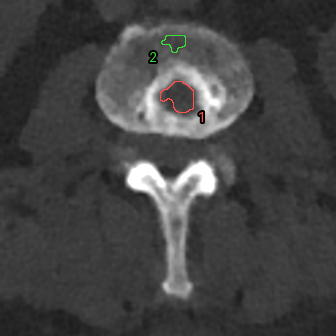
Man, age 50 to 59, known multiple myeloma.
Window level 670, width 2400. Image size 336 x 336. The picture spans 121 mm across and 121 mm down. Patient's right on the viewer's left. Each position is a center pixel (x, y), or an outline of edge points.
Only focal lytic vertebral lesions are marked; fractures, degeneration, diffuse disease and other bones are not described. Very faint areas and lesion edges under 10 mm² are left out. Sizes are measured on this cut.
Transverse CT image centered on the spine, 40 keV virtual monoenergetic image; low-dose, no contrast.
Region: lumbar spine.
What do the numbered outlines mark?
1. Osteolytic lesion, 12 mm, outline (175, 82) (181, 82) (192, 91) (192, 107) (185, 111) (177, 110) (171, 98) (161, 99) (161, 93).
2. 8 mm osteolytic lesion, at center (173, 43).